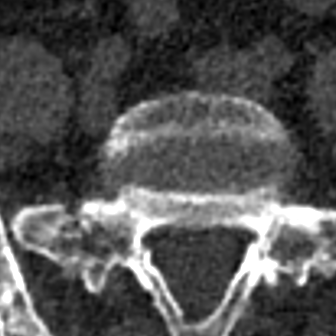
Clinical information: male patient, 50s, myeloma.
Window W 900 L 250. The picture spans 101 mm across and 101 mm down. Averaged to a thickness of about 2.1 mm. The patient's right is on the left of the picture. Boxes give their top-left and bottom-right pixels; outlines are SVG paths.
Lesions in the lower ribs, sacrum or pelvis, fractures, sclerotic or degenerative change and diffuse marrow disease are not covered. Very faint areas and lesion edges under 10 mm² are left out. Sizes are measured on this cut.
Axial CT slice, enlarged on the vertebra, conventional reconstruction; low-dose technique without contrast.
The slice lies in the lumbar spine.
The vertebra's cross-section is at x1=105 y1=91 x2=283 y2=155.
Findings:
No focal lytic lesion is marked on this image.